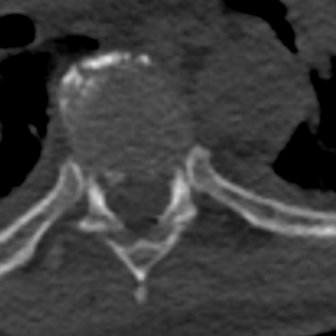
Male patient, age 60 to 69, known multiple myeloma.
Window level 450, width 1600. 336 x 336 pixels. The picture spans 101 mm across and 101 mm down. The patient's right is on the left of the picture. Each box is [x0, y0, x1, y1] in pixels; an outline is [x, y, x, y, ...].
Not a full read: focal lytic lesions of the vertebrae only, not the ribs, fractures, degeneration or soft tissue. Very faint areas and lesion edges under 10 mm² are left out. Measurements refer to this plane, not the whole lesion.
Axial CT slice, enlarged on the vertebra, standard (polyenergetic) image; non-contrast, dual-layer spectral CT.
Region: thoracic spine.
Levels in the slice: T7 and T8.
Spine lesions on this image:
No lytic lesion was outlined on this cut.